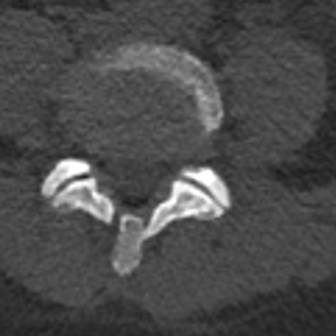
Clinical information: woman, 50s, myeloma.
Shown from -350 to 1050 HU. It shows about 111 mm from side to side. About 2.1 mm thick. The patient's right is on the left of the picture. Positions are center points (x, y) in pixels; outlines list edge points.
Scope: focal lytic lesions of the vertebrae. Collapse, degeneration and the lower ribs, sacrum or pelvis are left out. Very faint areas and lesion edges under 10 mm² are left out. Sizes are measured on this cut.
Spine CT, axial close-up, standard (polyenergetic) image; non-contrast, dual-layer spectral CT.
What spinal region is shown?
The slice lies in the lumbar spine.
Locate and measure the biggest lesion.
No lytic lesion was outlined on this cut.